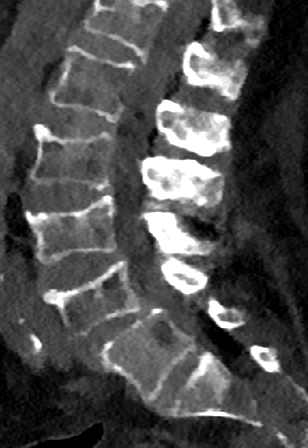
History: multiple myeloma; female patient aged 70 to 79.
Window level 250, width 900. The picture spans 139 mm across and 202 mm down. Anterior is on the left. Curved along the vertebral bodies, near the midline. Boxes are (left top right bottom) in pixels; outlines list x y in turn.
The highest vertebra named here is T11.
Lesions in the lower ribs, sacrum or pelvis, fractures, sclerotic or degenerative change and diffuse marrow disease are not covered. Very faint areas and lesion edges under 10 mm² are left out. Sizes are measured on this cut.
Spine CT, sagittal reformat, monoenergetic 40 keV image; unenhanced low-dose dual-energy scan.
Levels shown: T11 to L5.
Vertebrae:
T11: (211 0 264 43)
T12: (85 0 247 99)
L1: (50 47 228 155)
L2: (31 124 223 204)
L3: (26 197 210 262)
L4: (44 260 206 336)
L5: (102 301 235 399)
Lesions:
Focal lytic lesion, partly shown, at (100 0 114 4). 10 mm focal lytic lesion, at (42 142 62 151). Focal lytic lesion, 12 mm, at (102 273 122 297). 11 mm focal lytic lesion, at (151 321 171 343).
Summary: four focal lytic lesions.